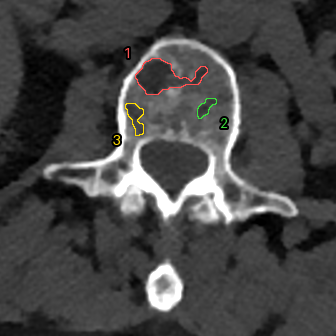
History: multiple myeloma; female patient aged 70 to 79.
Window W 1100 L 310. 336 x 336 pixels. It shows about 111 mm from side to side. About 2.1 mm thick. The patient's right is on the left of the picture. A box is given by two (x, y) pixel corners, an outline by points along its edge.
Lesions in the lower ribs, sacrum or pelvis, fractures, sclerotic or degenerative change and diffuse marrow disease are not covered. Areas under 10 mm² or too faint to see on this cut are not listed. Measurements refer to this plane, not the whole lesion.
Spine CT, axial close-up, 40 keV virtual monoenergetic image; low-dose technique without contrast.
The slice lies in the lumbar spine.
Vertebra: (44, 39)-(297, 220).
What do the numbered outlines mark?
1. 23 mm lytic lesion, outline (152, 59) (159, 59) (169, 64) (175, 77) (185, 78) (190, 82) (196, 77) (196, 72) (201, 67) (204, 67) (206, 71) (197, 83) (169, 86) (157, 93) (147, 93) (136, 75) (144, 64).
2. 8 mm lytic lesion, at (198, 99)-(215, 117).
3. 11 mm lytic lesion, at (126, 104)-(142, 134).